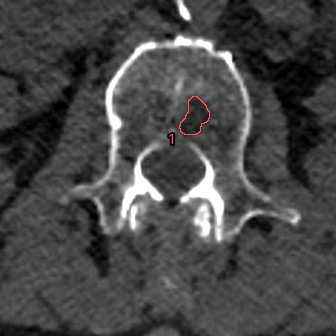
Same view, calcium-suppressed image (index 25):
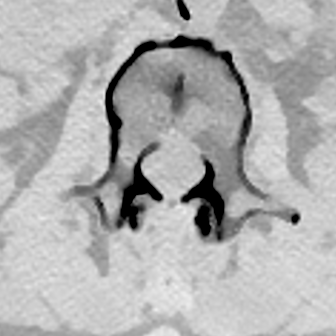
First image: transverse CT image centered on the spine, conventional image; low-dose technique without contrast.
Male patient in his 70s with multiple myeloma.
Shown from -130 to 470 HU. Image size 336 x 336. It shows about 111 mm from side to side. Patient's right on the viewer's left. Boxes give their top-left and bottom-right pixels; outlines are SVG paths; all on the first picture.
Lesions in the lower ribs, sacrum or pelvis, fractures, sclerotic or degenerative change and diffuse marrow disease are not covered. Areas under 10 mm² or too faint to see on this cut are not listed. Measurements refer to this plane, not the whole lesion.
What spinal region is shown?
Lumbar spine.
The slice cuts parts of L1 and L2.
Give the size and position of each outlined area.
1. 1.2 x 0.8 cm focal lytic lesion, at x1=180 y1=97 x2=208 y2=133; mean about -30 HU.